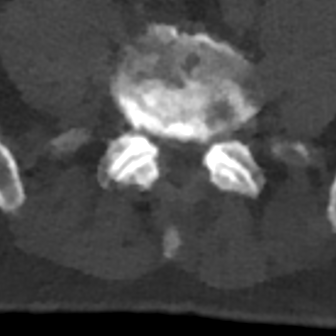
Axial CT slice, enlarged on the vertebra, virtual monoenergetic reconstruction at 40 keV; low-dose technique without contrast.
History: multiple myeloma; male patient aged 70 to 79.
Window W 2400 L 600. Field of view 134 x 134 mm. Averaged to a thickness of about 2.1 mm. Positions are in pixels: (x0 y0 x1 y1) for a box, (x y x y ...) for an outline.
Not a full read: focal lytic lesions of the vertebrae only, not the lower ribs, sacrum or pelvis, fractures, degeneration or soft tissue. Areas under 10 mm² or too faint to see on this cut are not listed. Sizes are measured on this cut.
The slice lies in the lumbar spine.
Levels in the slice: L4 and L5.
Spine lesions on this image:
Focal osteolytic lesion, 8 x 6 mm, at (181 53 199 71).
Total: one focal osteolytic lesion.